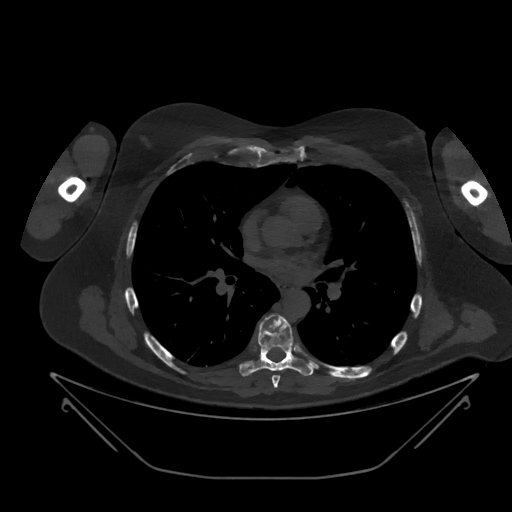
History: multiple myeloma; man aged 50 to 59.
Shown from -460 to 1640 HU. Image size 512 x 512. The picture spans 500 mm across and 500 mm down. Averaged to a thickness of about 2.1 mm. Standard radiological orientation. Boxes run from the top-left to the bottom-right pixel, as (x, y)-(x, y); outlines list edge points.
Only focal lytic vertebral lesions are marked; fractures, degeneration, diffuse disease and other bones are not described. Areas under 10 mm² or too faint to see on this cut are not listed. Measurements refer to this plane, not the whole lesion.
Transverse CT image of the body, 40 keV virtual monoenergetic image; low-dose, no contrast.
Thoracic spine.
Levels in the slice: T7 and T8.
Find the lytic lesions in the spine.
Focal lytic lesion, 20 by 9 mm, seen as 3 separate areas, of which the first was measured, (262, 316)-(277, 330), (261, 335)-(270, 343) and (271, 325)-(281, 332). Focal lytic lesion, 11 by 4 mm, seen as 2 separate areas, of which the first was measured, (285, 327)-(289, 337) and (279, 335)-(283, 339).
In all, two focal lytic lesions on this image. The largest measures 20 by 9 mm.